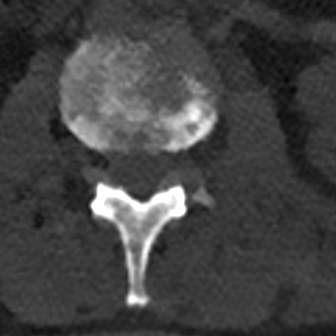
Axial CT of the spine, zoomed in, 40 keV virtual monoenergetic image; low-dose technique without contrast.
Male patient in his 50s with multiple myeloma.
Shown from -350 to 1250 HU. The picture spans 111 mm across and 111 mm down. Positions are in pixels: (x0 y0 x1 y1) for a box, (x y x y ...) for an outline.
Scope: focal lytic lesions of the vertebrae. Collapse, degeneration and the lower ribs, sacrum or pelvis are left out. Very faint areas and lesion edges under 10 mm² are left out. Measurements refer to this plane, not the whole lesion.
The slice lies in the lumbar spine.
The slice passes through L2.
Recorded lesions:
Lytic lesion, 9 by 8 mm, at (126 131 150 155).
In all, one lytic lesion on this image.